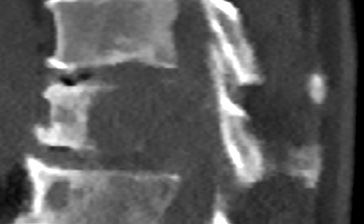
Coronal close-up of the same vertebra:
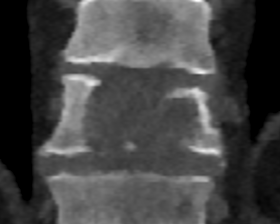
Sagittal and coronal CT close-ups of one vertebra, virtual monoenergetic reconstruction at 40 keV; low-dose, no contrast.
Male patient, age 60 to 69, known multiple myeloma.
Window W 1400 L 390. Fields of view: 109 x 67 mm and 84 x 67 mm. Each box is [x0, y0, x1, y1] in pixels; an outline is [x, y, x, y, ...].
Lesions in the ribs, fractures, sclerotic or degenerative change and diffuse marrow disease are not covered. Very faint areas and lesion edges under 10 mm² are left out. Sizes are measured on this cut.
Region: thoracic spine.
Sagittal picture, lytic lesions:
Lytic lesion, 27 x 20 mm, outline [146, 82, 159, 82, 167, 92, 162, 144, 156, 149, 98, 147, 87, 126, 90, 107, 98, 95]. 8 x 6 mm lytic lesion, outline [56, 182, 66, 184, 66, 204, 62, 207, 55, 207, 46, 199, 48, 191].
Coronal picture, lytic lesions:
36 x 21 mm lytic lesion, outline [102, 82, 161, 90, 165, 100, 184, 98, 197, 113, 192, 121, 198, 128, 190, 138, 174, 143, 161, 141, 141, 147, 125, 141, 118, 149, 96, 151, 85, 143, 81, 121, 92, 90]. Lytic lesion, 7 x 5 mm, at [176, 196, 191, 217].
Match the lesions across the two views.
Sagittal [87, 82, 168, 149] matches coronal [81, 82, 198, 151]; AP 24 mm, transverse 35 mm, craniocaudal 21 mm.